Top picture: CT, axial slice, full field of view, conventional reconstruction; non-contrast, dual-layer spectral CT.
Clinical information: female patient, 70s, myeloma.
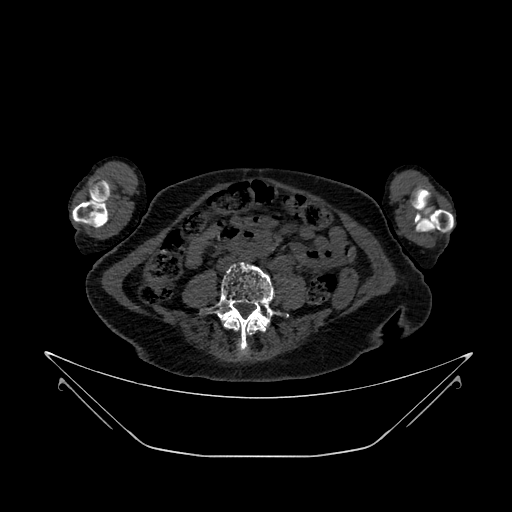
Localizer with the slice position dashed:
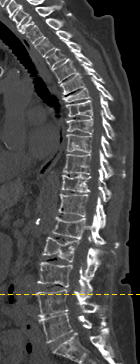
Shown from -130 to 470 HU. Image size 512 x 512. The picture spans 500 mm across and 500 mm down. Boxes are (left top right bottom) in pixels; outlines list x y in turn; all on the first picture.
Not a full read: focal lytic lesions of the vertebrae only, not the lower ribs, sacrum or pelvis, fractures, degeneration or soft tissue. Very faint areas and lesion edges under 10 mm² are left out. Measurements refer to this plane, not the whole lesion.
The slice cuts parts of L3 and L4.
L4 lies at (200 263 288 346).
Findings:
| Finding | Size | Location |
|---|---|---|
| focal lytic lesion | 30 by 16 mm | seen as 4 separate areas, of which the first was measured, (232 269 260 285), (232 291 240 299), (227 291 231 299) and (258 288 263 291) |
| focal lytic lesion | 13 by 6 mm | (259 304 266 315) |